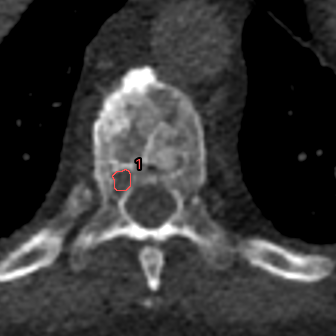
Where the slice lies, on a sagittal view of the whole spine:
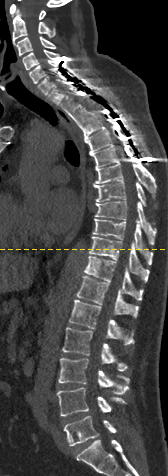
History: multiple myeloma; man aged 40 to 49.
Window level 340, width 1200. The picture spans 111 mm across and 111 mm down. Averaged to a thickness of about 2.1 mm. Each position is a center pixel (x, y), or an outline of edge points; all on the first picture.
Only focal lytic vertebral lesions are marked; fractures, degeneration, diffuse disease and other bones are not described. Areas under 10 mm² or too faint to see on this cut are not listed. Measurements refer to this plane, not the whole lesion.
First image: axial CT of the spine, zoomed in, conventional reconstruction; low-dose technique without contrast.
The slice cuts parts of T9 and T10.
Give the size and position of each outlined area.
1. 7 x 5 mm lytic lesion, at center (121, 179).